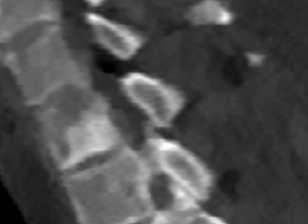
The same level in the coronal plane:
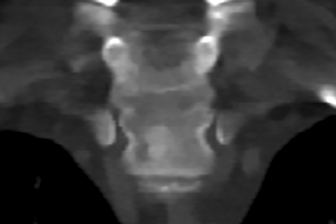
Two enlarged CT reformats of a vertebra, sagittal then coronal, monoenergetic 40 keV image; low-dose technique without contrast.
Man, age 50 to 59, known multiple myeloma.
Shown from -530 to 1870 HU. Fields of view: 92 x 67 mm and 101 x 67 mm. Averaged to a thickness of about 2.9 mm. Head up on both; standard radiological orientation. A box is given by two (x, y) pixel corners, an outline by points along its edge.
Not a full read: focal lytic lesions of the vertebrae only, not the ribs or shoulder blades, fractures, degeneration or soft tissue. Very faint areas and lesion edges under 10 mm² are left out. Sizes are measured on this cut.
Cervical and thoracic spine.
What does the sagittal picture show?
| Finding | Size | Location |
|---|---|---|
| focal lytic lesion | 1.1 x 0.6 cm | outline (54, 125) (66, 126) (63, 135) (68, 146) (66, 156) (58, 151) (59, 147) (47, 135) (45, 129) |
| focal lytic lesion | 1.2 x 0.9 cm | outline (67, 89) (77, 91) (83, 102) (91, 104) (81, 109) (78, 117) (73, 120) (56, 120) (53, 117) (61, 111) (60, 104) |
| focal lytic lesion | 0.4 x 0.3 cm | (122, 183)-(134, 195) |
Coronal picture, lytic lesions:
| Finding | Size | Location |
|---|---|---|
| focal lytic lesion | 0.9 x 0.4 cm | outline (133, 131) (141, 131) (144, 134) (147, 154) (143, 159) (135, 158) (138, 141) |
| focal lytic lesion | 0.5 x 0.3 cm | (178, 97)-(193, 107) |
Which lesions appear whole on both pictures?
The lesion at (45, 125)-(68, 156) (sagittal) is the one at (132, 131)-(147, 159) (coronal): 7 mm front to back, 5 mm side to side, 9 mm tall.